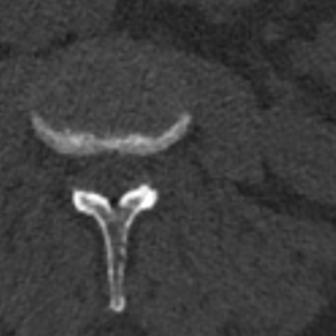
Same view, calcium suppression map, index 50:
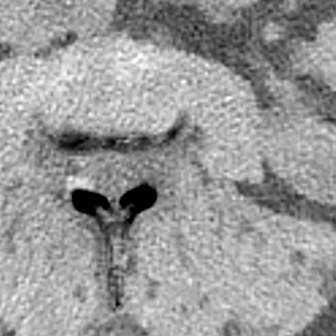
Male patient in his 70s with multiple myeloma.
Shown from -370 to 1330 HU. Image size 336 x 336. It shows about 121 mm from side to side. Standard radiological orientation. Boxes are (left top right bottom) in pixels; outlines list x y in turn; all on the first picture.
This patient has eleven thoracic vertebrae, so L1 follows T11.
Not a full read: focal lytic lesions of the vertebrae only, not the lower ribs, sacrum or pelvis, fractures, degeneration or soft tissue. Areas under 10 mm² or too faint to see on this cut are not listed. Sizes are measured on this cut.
Top picture: transverse CT image centered on the spine, standard (polyenergetic) image; unenhanced low-dose dual-energy scan.
Region: lumbar spine.
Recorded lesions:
No lytic lesion was outlined on this cut.